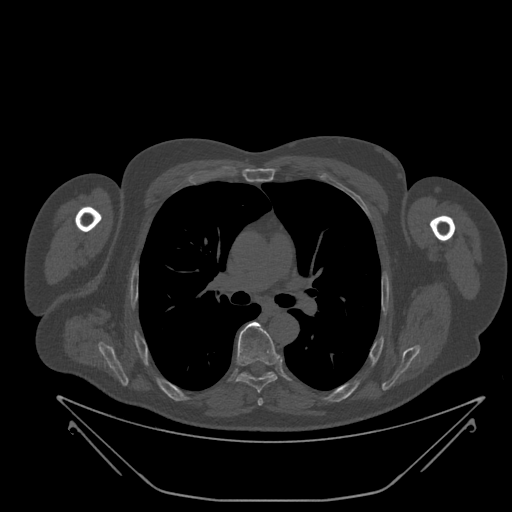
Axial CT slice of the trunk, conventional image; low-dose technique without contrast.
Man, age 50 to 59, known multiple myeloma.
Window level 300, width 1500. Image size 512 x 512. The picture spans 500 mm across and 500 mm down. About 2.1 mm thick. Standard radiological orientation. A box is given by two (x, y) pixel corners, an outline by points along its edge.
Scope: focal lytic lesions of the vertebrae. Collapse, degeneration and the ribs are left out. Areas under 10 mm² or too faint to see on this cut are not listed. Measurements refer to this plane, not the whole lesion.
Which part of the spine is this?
Thoracic spine.
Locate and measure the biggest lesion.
20 x 12 mm lytic lesion, at (244, 327)-(263, 340).
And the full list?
10 x 7 mm lytic lesion, at (243, 343)-(252, 350).
20 x 12 mm lytic lesion, at (244, 327)-(263, 340).